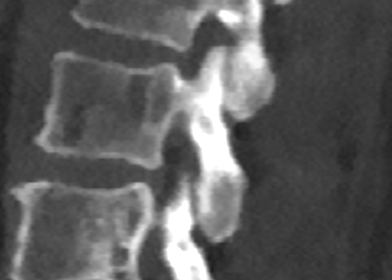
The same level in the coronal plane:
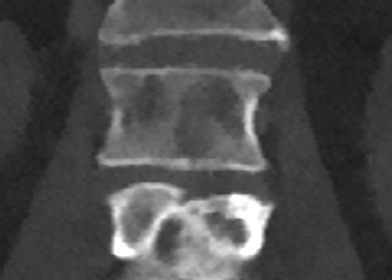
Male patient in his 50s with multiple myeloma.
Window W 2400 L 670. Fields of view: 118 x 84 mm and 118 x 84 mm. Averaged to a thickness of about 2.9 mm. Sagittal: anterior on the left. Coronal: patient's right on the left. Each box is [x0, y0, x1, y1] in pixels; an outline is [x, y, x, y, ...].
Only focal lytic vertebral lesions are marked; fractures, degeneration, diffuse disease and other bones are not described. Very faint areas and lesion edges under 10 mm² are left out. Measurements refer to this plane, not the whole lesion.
Spine CT, one level in sagittal and coronal reformats, monoenergetic 40 keV image; unenhanced low-dose dual-energy scan.
Lumbar spine.
Centered on L2. Neighbors in view: L1 and L3.
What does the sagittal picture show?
| Label | Size on this cut | Position |
|---|---|---|
| osteolytic lesion | 14 mm | [63, 103, 85, 145] |
| osteolytic lesion | 15 mm | outline [138, 74, 148, 79, 144, 86, 144, 113, 140, 119, 119, 118, 114, 110, 107, 107, 128, 102, 129, 83, 133, 76] |
| osteolytic lesion | 7 mm | [113, 244, 128, 265] |
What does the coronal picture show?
| Finding | Size | Location |
|---|---|---|
| osteolytic lesion | 16 mm | outline [151, 74, 159, 79, 163, 87, 162, 95, 156, 100, 153, 116, 146, 121, 124, 119, 125, 111, 137, 108, 135, 105, 144, 78] |
| osteolytic lesion | 12 mm | outline [216, 211, 224, 219, 237, 223, 240, 233, 237, 238, 223, 223, 213, 223, 207, 217, 209, 213] |
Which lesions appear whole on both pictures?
The lesion at [107, 74, 148, 119] (sagittal) is the one at [124, 74, 163, 121] (coronal): 12 mm front to back, 12 mm side to side, 14 mm tall.
The lesion at [113, 244, 128, 265] (sagittal) is the one at [207, 211, 240, 238] (coronal): 5 mm front to back, 10 mm side to side, 8 mm tall.